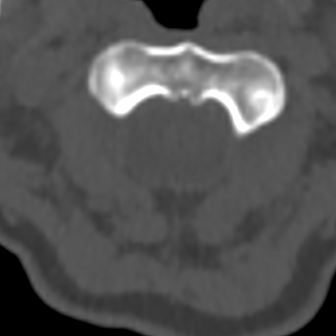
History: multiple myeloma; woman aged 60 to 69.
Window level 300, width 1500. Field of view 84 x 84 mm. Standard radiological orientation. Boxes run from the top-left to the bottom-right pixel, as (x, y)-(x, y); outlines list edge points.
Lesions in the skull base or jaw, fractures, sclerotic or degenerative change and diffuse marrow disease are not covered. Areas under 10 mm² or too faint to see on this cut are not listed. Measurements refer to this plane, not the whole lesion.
Transverse CT image centered on the spine, conventional image; unenhanced low-dose dual-energy scan.
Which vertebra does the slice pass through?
Level: C2.
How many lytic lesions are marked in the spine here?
No focal lytic lesion is marked on this image.